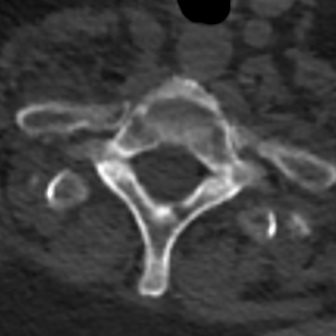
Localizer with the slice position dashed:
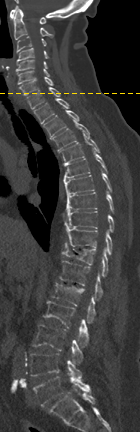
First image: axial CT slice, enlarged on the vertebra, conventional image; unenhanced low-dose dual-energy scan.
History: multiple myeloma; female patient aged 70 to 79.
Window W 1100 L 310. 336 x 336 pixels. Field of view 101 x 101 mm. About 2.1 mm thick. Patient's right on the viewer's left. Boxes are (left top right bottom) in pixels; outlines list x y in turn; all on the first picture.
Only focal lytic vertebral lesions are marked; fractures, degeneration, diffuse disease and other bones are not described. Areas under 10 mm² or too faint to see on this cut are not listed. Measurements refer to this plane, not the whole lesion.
Levels in the slice: C7, T1 and T2.
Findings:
No lytic lesion is recorded on this cut.